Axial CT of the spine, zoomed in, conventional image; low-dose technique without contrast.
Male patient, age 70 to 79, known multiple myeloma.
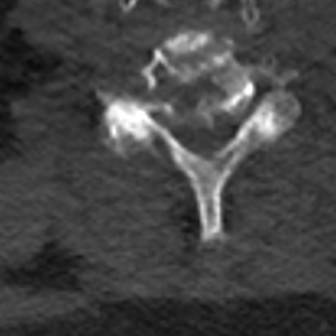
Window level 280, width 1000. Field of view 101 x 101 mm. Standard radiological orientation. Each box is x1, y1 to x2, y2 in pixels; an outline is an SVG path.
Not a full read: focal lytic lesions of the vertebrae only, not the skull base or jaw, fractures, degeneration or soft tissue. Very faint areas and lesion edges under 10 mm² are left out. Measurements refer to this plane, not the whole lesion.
The slice lies in the cervical spine.
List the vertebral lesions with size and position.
22 x 12 mm focal osteolytic lesion, outline M159 64L179 86H191L198 80L209 79L225 90V94L222 97L205 95L191 108L179 111L170 102L152 97L158 84L155 68Z.